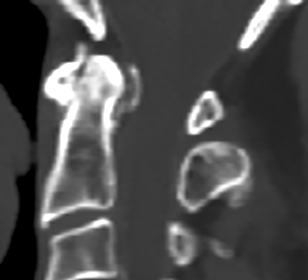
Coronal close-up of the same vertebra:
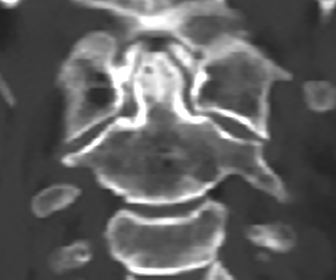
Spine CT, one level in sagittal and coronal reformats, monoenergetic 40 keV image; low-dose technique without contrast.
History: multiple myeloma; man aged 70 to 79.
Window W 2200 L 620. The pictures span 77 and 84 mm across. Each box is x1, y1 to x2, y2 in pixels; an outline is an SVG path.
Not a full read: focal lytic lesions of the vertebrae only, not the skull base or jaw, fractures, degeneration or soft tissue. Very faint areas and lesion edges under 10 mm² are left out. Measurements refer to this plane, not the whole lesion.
Cervical spine.
The pictures are centered on C2. Also in view: C1 and C3.
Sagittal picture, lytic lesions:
Osteolytic lesion, 16 by 8 mm, at x1=68 y1=134 x2=101 y2=196.
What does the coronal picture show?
- Osteolytic lesion, 5 by 4 mm, at x1=89 y1=88 x2=107 y2=105.
- Osteolytic lesion, 16 by 9 mm, at x1=145 y1=131 x2=181 y2=192.
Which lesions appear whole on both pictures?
The lesion at x1=68 y1=134 x2=101 y2=196 (sagittal) is the one at x1=145 y1=131 x2=181 y2=192 (coronal): 8 mm front to back, 9 mm side to side, 16 mm tall.